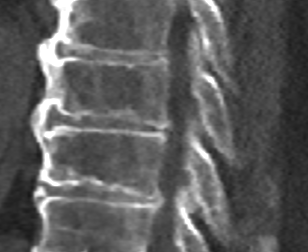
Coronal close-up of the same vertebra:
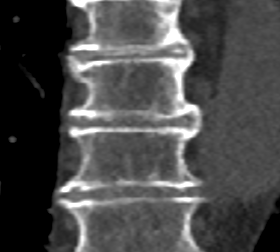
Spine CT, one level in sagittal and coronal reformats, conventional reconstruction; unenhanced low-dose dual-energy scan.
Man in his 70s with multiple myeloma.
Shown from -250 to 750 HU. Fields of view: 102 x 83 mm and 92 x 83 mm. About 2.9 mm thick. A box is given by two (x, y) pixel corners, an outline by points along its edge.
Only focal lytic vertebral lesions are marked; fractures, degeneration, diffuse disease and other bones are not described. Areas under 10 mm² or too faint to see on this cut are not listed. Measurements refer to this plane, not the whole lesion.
The pictures show the thoracic spine.
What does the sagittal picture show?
1.4 x 1.2 cm focal lytic lesion, in 2 parts (size of the first), (105, 70)-(142, 106) and outline (66, 65) (77, 68) (81, 77) (88, 77) (92, 85) (89, 87) (78, 81) (74, 86) (70, 86) (64, 72).
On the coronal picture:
Focal lytic lesion, 0.4 x 0.3 cm, at (113, 67)-(121, 79). 1.5 x 1.0 cm focal lytic lesion, at (125, 65)-(162, 106). 0.7 x 0.2 cm focal lytic lesion, at (131, 148)-(152, 156). Focal lytic lesion, 1.1 x 0.7 cm, at (91, 212)-(124, 233).